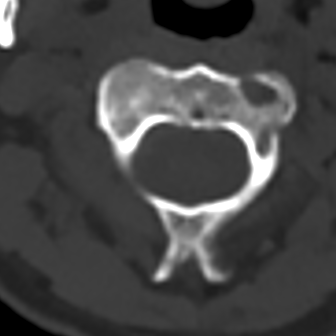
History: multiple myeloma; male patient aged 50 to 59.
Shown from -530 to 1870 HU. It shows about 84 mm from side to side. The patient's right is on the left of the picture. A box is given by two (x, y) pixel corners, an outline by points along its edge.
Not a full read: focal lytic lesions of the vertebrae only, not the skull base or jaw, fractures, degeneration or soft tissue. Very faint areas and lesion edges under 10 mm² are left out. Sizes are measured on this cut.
Transverse CT image centered on the spine, 40 keV virtual monoenergetic image; low-dose technique without contrast.
The slice passes through C2.
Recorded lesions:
8 x 5 mm lytic lesion, at (244, 82)-(275, 103).